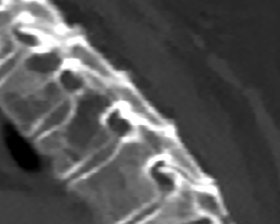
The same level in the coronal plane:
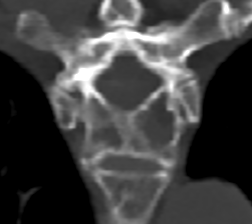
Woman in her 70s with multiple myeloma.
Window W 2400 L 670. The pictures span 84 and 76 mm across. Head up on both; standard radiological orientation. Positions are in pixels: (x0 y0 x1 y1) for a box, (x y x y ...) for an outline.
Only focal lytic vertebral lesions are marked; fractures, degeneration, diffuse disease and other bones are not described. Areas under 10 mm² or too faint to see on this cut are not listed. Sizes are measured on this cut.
Spine CT, one level in sagittal and coronal reformats, monoenergetic 40 keV image; non-contrast, dual-layer spectral CT.
Thoracic spine.
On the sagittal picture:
- Focal osteolytic lesion, 13 x 8 mm, seen as 2 separate areas, of which the first was measured, (5 93 46 122) and (44 83 59 99).
- Focal osteolytic lesion, 10 x 6 mm, at (28 53 59 74).
- Focal osteolytic lesion, 17 x 8 mm, outline (87 93 98 95 108 102 96 115 98 127 82 148 68 142 64 134 77 113 80 100).
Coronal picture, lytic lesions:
Focal osteolytic lesion, 9 x 6 mm, at (92 126 120 145).
Focal osteolytic lesion, 15 x 10 mm, at (141 95 174 145).
Focal osteolytic lesion, 14 x 11 mm, at (113 180 156 217).
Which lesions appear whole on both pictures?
The lesion at (64 93 108 148) (sagittal) is the one at (141 95 174 145) (coronal).